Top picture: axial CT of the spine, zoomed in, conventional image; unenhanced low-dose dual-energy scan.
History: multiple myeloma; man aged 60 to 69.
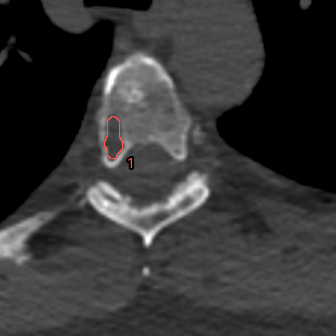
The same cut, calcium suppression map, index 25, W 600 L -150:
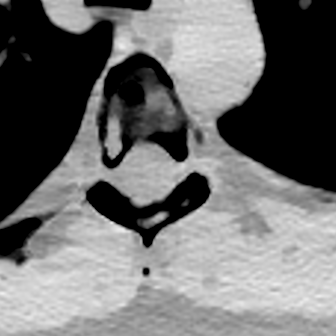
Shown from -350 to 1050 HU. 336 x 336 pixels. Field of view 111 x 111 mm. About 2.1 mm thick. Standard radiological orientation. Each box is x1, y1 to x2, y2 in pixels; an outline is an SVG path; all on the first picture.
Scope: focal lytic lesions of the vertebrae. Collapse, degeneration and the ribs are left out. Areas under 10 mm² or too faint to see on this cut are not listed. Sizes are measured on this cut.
Region: thoracic spine.
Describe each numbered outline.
1. 1.3 x 0.5 cm lytic lesion, outline M112 117L118 121V137L121 142V148L115 157L108 154L105 145L108 136V121Z.